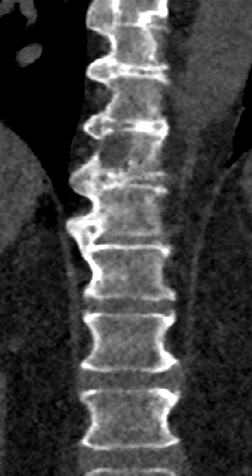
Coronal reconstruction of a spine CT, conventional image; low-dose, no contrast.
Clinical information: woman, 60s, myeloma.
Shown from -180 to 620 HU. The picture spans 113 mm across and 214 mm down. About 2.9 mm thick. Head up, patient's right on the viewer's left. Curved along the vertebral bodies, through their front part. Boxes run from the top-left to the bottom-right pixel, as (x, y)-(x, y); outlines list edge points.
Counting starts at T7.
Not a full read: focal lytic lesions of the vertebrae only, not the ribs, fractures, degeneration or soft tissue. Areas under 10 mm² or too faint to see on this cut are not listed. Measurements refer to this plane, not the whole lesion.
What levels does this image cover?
Vertebrae in view: T7 to L3.
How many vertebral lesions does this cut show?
Two focal osteolytic lesions.
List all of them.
17 x 13 mm focal osteolytic lesion, at (99, 134)-(131, 165); attenuation near 30 HU.
6 x 3 mm focal osteolytic lesion, at (123, 395)-(135, 402).